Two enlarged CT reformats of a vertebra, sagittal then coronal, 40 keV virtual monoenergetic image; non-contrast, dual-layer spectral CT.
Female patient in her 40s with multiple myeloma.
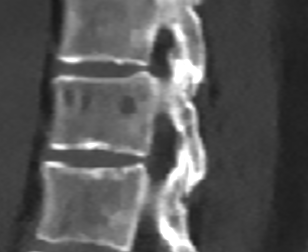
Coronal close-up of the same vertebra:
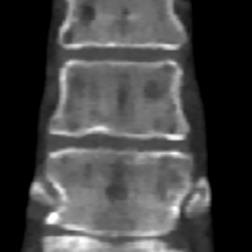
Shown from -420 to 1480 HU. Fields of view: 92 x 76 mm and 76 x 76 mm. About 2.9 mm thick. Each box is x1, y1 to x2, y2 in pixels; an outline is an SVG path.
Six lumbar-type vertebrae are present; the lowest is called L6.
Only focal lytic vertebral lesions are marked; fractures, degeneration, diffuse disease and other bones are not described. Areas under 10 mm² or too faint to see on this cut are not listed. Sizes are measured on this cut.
The pictures show the thoracic and lumbar spine.
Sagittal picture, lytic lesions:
5 by 5 mm focal osteolytic lesion, at x1=118 y1=96 x2=134 y2=113.
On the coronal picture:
Partly shown focal osteolytic lesion, outline M83 0H94V18L87 25L79 20Z.
8 by 3 mm focal osteolytic lesion, at x1=118 y1=85 x2=128 y2=109.
7 by 5 mm focal osteolytic lesion, outline M149 80H154L164 87L166 91L161 97H148L144 94V88Z.
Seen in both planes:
The lesion at x1=118 y1=96 x2=134 y2=113 (sagittal) is the one at x1=144 y1=80 x2=166 y2=97 (coronal): 5 mm front to back, 7 mm side to side, 5 mm tall.